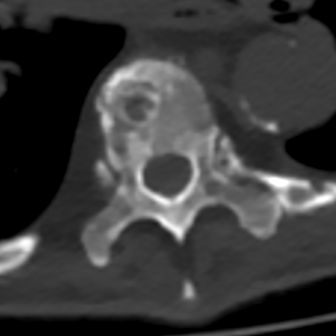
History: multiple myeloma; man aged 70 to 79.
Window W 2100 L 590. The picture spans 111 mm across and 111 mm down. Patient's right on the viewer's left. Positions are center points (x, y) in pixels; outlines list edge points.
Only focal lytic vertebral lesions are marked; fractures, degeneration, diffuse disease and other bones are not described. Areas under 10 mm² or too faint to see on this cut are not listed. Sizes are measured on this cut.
Axial CT slice, enlarged on the vertebra, 40 keV virtual monoenergetic image; non-contrast, dual-layer spectral CT.
Thoracic spine.
Lesions:
[{"label": "osteolytic lesion", "size": "13 x 5 mm", "location": "center (119, 137)"}]